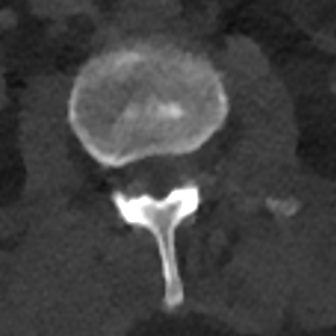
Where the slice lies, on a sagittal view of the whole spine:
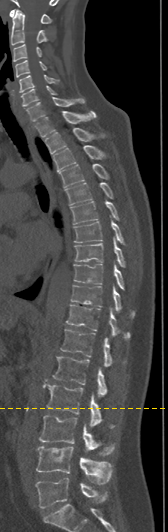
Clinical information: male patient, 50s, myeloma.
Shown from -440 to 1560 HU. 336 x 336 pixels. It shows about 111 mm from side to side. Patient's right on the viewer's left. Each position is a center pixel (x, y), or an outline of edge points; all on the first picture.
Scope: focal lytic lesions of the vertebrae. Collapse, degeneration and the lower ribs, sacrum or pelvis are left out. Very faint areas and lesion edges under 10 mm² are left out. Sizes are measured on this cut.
First image: spine CT, axial close-up, virtual monoenergetic reconstruction at 40 keV; low-dose, no contrast.
This is L2.
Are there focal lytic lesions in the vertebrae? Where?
No focal lytic lesion is marked on this image.